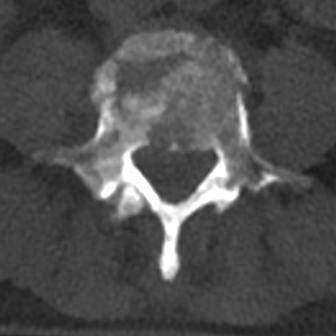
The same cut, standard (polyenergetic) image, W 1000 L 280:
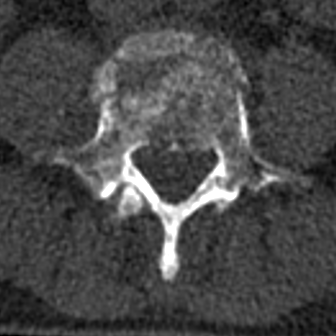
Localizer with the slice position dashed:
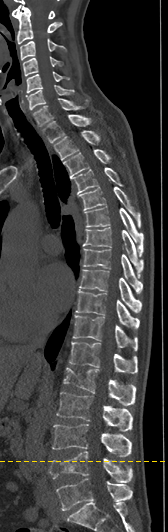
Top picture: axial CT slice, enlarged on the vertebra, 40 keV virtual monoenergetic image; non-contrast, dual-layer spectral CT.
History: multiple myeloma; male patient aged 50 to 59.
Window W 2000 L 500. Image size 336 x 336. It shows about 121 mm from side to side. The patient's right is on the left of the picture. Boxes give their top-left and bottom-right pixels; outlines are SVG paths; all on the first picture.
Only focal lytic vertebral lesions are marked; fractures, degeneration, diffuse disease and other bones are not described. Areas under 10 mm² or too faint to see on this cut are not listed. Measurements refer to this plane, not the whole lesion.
Levels in the slice: L3 and L4.
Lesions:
| Label | Size on this cut | Position |
|---|---|---|
| focal osteolytic lesion | 8 x 4 mm | x1=113 y1=100 x2=127 y2=119 |
| focal osteolytic lesion | 16 x 12 mm | x1=147 y1=119 x2=191 y2=152 |